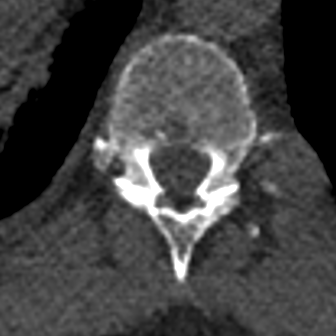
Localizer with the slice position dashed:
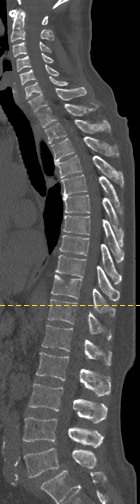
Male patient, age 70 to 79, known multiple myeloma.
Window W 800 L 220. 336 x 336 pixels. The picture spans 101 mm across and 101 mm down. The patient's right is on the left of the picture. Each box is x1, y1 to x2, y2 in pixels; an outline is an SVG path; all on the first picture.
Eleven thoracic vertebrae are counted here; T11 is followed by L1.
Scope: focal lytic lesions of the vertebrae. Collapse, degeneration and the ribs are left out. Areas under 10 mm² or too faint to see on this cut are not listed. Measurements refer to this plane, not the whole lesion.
First image: spine CT, axial close-up, standard (polyenergetic) image; non-contrast, dual-layer spectral CT.
Levels in the slice: T10 and T11.
Lesions:
No focal lytic lesion is marked on this image.